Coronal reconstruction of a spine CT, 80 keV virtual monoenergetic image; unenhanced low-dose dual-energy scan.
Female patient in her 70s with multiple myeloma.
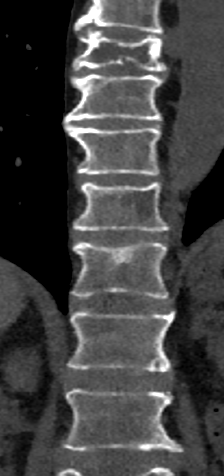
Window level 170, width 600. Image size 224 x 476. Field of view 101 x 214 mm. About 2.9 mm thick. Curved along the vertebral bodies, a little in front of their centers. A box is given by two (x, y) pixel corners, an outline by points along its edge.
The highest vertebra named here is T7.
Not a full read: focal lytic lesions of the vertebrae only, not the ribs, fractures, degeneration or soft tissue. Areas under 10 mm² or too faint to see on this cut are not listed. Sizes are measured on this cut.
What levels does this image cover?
Levels shown: T7 to L3.
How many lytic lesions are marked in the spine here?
Five lytic lesions.
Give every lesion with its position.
6 mm lytic lesion, at (141, 15)-(150, 25).
29 mm lytic lesion, at (85, 43)-(148, 66).
10 mm lytic lesion, at (125, 80)-(145, 98).
15 mm lytic lesion, at (123, 190)-(152, 221).
Partly shown lytic lesion, at (101, 468)-(147, 475).